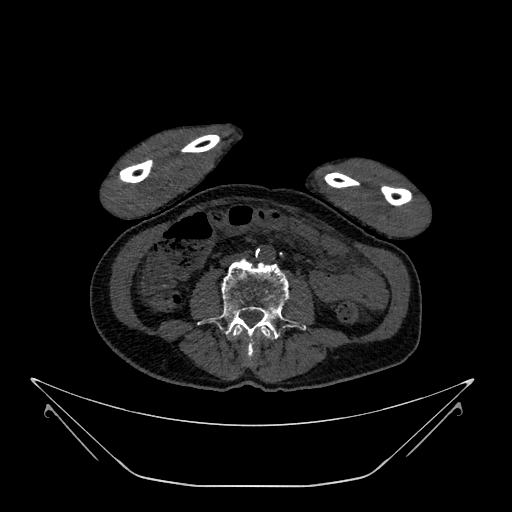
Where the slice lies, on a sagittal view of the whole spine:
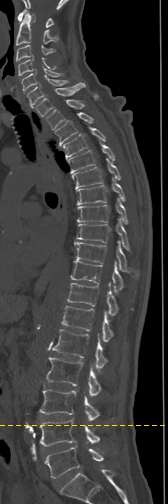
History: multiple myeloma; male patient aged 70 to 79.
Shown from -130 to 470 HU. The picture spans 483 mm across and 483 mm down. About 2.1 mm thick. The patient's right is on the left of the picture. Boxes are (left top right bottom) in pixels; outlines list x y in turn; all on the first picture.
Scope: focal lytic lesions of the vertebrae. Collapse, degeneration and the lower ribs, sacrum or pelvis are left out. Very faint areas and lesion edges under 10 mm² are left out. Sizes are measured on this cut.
First image: CT, axial slice, full field of view, standard (polyenergetic) image; low-dose, no contrast.
The slice cuts parts of L3 and L4.
L4 lies at (197 260 305 354).
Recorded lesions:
No focal lytic lesion is marked on this image.